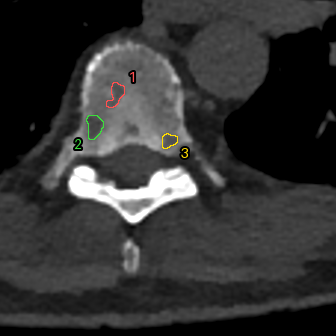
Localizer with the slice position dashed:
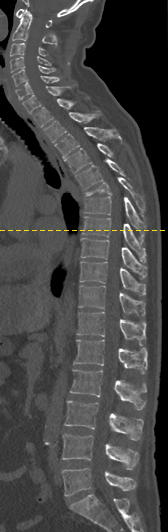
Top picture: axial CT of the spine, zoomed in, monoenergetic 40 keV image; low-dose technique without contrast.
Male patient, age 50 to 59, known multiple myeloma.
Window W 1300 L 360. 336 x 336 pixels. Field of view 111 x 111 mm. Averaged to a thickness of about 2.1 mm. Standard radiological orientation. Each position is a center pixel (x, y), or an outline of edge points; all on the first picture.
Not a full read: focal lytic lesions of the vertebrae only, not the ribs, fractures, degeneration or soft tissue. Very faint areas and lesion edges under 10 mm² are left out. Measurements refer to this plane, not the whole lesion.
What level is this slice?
The slice cuts parts of T7, T8 and T9.
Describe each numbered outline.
1. Lytic lesion, 8 x 4 mm, at center (115, 94).
2. Lytic lesion, 8 x 5 mm, at center (94, 127).
3. Lytic lesion, 5 x 4 mm, at center (169, 140).